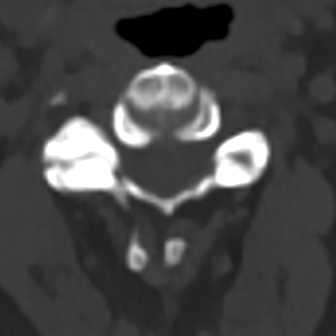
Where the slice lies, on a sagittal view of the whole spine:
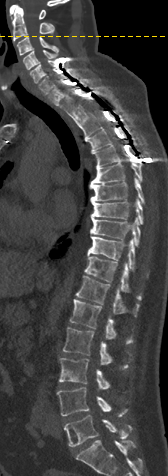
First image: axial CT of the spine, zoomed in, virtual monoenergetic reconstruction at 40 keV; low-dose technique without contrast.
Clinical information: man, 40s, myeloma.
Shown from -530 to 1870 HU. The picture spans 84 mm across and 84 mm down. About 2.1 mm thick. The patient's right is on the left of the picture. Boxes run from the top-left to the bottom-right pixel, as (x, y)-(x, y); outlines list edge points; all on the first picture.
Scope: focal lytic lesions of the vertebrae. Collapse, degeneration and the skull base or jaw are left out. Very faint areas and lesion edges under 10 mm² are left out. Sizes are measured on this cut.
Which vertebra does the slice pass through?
The slice cuts parts of C2 and C3.
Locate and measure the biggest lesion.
No focal lytic lesion is marked on this image.